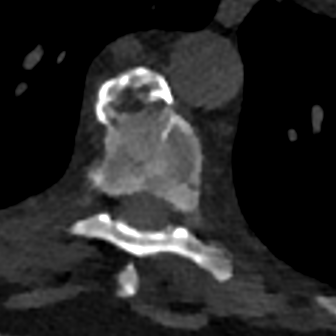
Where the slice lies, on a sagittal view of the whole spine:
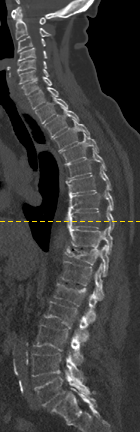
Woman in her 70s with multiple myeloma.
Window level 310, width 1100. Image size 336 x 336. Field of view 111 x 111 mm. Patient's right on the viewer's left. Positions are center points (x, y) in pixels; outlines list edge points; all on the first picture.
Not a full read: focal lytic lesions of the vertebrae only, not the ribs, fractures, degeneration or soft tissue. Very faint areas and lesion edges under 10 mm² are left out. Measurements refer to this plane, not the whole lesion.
First image: axial CT of the spine, zoomed in, virtual monoenergetic reconstruction at 40 keV; unenhanced low-dose dual-energy scan.
The slice cuts parts of T8 and T9.
Recorded lesions:
| Label | Size on this cut | Position |
|---|---|---|
| focal lytic lesion | 1.0 x 0.8 cm | in 2 parts (size of the first), center (129, 99) and center (157, 105) |